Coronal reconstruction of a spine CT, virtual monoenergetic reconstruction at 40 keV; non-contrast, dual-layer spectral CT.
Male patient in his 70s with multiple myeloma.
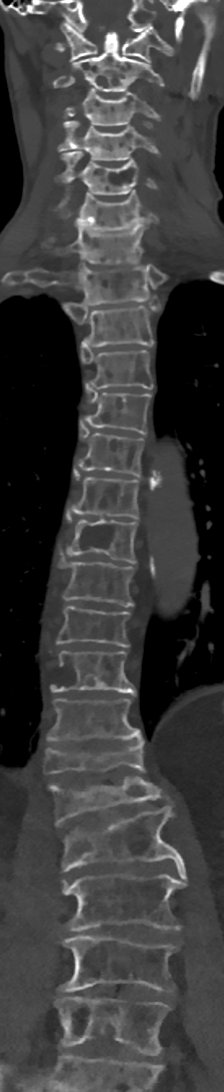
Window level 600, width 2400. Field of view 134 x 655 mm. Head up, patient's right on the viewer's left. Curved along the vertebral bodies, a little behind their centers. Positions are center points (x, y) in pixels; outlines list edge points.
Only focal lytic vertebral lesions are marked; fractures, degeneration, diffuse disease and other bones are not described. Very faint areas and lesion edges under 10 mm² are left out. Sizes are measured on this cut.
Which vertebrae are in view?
Vertebrae in view: C1 to L5.
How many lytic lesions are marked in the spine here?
31 focal lytic lesions.
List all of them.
- Focal lytic lesion, 9 by 6 mm, seen as 3 separate areas, of which the first was measured, center (102, 81), center (117, 79) and center (88, 66).
- Focal lytic lesion, 7 by 4 mm, at center (128, 100).
- Focal lytic lesion, 5 by 4 mm, at center (128, 135).
- Focal lytic lesion, 17 by 10 mm, at center (121, 176).
- Focal lytic lesion, 13 by 6 mm, at center (90, 239).
- Focal lytic lesion, 9 by 4 mm, seen as 2 separate areas, of which the first was measured, center (119, 280) and center (104, 283).
- Focal lytic lesion, 7 by 3 mm, at center (119, 327).
- Focal lytic lesion, 7 by 5 mm, at center (145, 335).
- Focal lytic lesion, 5 by 3 mm, at center (108, 374).
- Focal lytic lesion, 20 by 9 mm, at center (141, 370).
- Focal lytic lesion, 8 by 7 mm, seen as 2 separate areas, of which the first was measured, center (105, 417) and center (119, 403).
- Focal lytic lesion, 4 by 3 mm, at center (87, 462).
- Focal lytic lesion, 15 by 5 mm, seen as 2 separate areas, of which the first was measured, center (131, 456) and center (115, 445).
- Focal lytic lesion, 18 by 10 mm, seen as 3 separate areas, of which the first was measured, center (109, 496), center (91, 495) and center (126, 501).
- Focal lytic lesion, 26 by 15 mm, outline (113, 524) (115, 525) (115, 537) (113, 540) (120, 543) (119, 547) (115, 547) (115, 543) (111, 542) (107, 548) (90, 547) (82, 550) (77, 544) (80, 539) (80, 534) (86, 526).
- Focal lytic lesion, 8 by 4 mm, at center (110, 586).
- Focal lytic lesion, 16 by 12 mm, at center (103, 628).
- Focal lytic lesion, 20 by 12 mm, at center (65, 671).
- Focal lytic lesion, 17 by 8 mm, at center (108, 670).
- Focal lytic lesion, 8 by 4 mm, at center (105, 726).
- Focal lytic lesion, 7 by 5 mm, at center (120, 709).
- Focal lytic lesion, 8 by 6 mm, at center (51, 763).
- Focal lytic lesion, 7 by 4 mm, at center (73, 763).
- Focal lytic lesion, 11 by 7 mm, at center (135, 790).
- Focal lytic lesion, 10 by 8 mm, at center (80, 850).
- Focal lytic lesion, 24 by 15 mm, at center (139, 836).
- Focal lytic lesion, 50 by 23 mm, outline (157, 880) (160, 881) (159, 885) (164, 890) (164, 894) (152, 909) (153, 911) (142, 911) (139, 916) (87, 917) (86, 911) (94, 913) (97, 910) (85, 897) (101, 893) (106, 886) (114, 888) (115, 881) (141, 882) (144, 885).
- Focal lytic lesion, 20 by 14 mm, at center (94, 962).
- Focal lytic lesion, 11 by 8 mm, at center (155, 955).
- Focal lytic lesion, 19 by 11 mm, at center (81, 1021).
- Focal lytic lesion, 13 by 10 mm, at center (144, 1016).